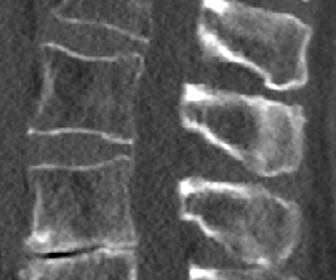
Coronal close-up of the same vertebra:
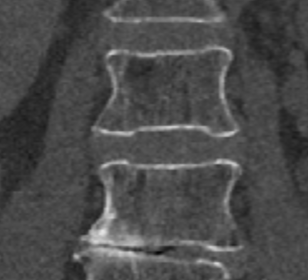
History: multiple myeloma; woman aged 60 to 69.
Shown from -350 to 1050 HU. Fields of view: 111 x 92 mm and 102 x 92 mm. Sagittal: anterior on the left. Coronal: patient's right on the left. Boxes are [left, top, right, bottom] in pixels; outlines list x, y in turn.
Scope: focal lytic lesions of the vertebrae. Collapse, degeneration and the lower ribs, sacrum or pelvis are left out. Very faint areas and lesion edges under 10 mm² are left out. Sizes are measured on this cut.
Spine CT, one level in sagittal and coronal reformats, standard (polyenergetic) image; unenhanced low-dose dual-energy scan.
Lumbar spine.
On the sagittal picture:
2.2 x 1.2 cm lytic lesion, at [54, 54, 91, 118]; attenuation near -30 HU. Lytic lesion, 1.0 x 0.6 cm, at [228, 111, 246, 141]; attenuation near 0 HU. Lytic lesion, 0.9 x 0.6 cm, at [69, 173, 92, 196]; attenuation near -40 HU. 0.5 x 0.3 cm lytic lesion, at [82, 202, 91, 217].
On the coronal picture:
Lytic lesion, 1.6 x 1.2 cm, at [126, 59, 163, 103]; attenuation near -40 HU. 0.4 x 0.3 cm lytic lesion, at [114, 170, 122, 181]. Lytic lesion, 0.9 x 0.5 cm, at [129, 172, 145, 198].
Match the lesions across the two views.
The lesion at [54, 54, 91, 118] (sagittal) is the one at [126, 59, 163, 103] (coronal): 12 mm front to back, 12 mm side to side, 21 mm tall.
The lesion at [69, 173, 92, 196] (sagittal) is the one at [129, 172, 145, 198] (coronal): 8 mm front to back, 5 mm side to side, 9 mm tall.